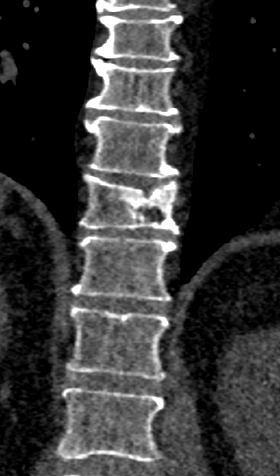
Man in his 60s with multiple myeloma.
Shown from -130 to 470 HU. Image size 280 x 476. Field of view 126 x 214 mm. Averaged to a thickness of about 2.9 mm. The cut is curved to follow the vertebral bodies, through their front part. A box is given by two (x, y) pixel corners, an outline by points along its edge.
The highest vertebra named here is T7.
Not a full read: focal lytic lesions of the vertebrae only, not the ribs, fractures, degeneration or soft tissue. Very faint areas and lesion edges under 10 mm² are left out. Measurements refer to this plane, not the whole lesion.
Spine CT, coronal reformat, conventional image; unenhanced low-dose dual-energy scan.
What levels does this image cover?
Levels shown: T7 to L2.
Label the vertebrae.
T7: (96, 0)-(173, 10)
T8: (96, 16)-(182, 60)
T9: (88, 60)-(176, 114)
T10: (86, 118)-(180, 177)
T11: (79, 176)-(178, 233)
T12: (73, 237)-(176, 300)
L1: (66, 307)-(167, 378)
L2: (57, 388)-(163, 461)
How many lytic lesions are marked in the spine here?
Two focal lytic lesions.
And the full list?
- 7 x 3 mm focal lytic lesion, at (133, 75)-(139, 90).
- 11 x 6 mm focal lytic lesion, at (140, 208)-(163, 220); attenuation near -10 HU.